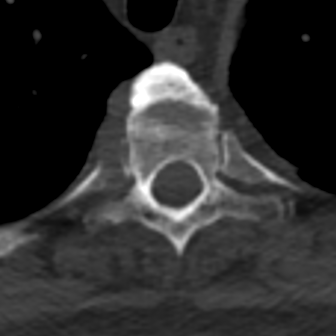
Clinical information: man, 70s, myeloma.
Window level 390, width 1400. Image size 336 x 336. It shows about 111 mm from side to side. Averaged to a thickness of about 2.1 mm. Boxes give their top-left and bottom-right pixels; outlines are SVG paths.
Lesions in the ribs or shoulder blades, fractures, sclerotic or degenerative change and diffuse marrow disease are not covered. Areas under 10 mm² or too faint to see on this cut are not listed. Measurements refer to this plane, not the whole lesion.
Transverse CT image centered on the spine, standard (polyenergetic) image; unenhanced low-dose dual-energy scan.
Thoracic spine.
Spine lesions on this image:
No focal lytic lesion is marked on this image.